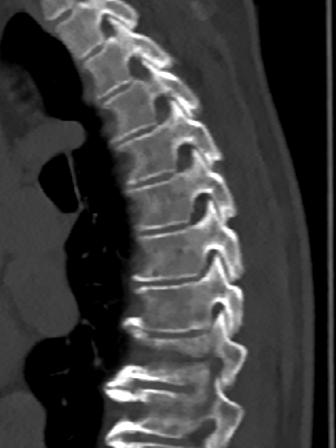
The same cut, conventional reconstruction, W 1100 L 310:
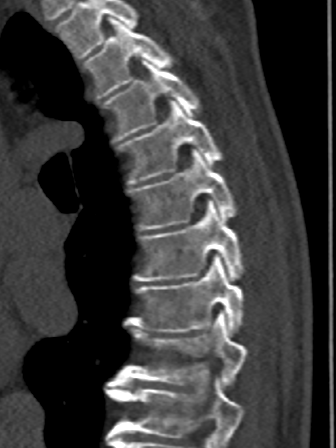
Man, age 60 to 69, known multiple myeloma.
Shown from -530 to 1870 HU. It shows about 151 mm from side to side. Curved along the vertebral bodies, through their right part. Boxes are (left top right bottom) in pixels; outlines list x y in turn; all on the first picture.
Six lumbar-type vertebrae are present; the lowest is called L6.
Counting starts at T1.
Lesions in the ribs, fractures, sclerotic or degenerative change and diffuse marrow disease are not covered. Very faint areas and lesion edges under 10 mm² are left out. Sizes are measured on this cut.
Top picture: spine CT, sagittal reformat, 40 keV virtual monoenergetic image; low-dose technique without contrast.
The image shows T1 to T11.
Recorded lesions:
Lytic lesion, 0.5 x 0.4 cm, at (194 311 204 319).
In all, one lytic lesion on this image.